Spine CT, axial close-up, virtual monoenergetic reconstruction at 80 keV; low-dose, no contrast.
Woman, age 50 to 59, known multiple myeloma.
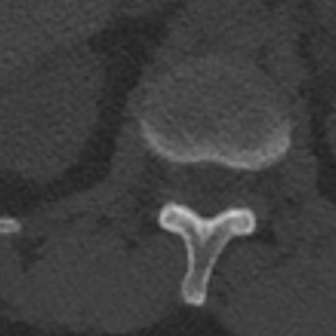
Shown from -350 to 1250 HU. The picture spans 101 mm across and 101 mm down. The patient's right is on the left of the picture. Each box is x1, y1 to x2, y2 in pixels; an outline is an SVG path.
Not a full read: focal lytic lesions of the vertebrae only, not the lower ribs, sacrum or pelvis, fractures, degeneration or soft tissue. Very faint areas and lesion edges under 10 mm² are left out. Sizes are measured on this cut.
The slice lies in the lumbar spine.
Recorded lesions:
No lytic lesion was outlined on this cut.